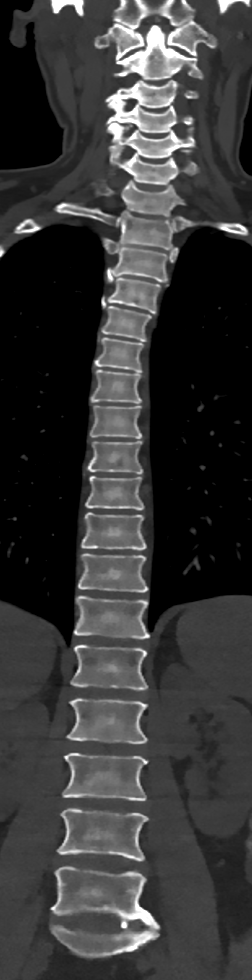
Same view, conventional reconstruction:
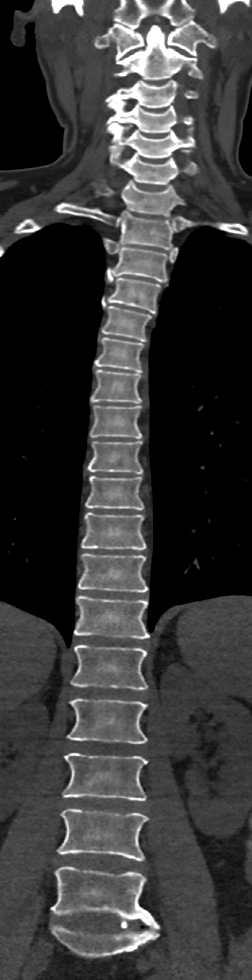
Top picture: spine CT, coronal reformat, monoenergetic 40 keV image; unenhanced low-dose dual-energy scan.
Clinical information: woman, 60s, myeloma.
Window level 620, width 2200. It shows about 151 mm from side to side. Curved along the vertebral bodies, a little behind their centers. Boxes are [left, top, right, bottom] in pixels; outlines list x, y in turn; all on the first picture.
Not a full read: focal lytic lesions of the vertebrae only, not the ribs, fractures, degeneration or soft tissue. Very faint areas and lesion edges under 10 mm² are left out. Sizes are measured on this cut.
Vertebrae in view: C1 to L5.
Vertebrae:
C1: [95, 21, 216, 59]
C2: [113, 25, 201, 79]
C3: [106, 80, 197, 107]
C4: [108, 101, 193, 132]
C5: [107, 124, 194, 158]
C6: [109, 146, 198, 184]
C7: [97, 181, 183, 216]
T1: [121, 211, 172, 249]
T2: [113, 247, 167, 281]
T3: [108, 278, 160, 313]
T4: [102, 306, 151, 341]
T5: [95, 338, 143, 371]
T6: [92, 370, 140, 403]
T7: [90, 405, 141, 438]
T8: [88, 442, 141, 473]
T9: [85, 476, 143, 509]
T10: [82, 513, 146, 549]
T11: [78, 554, 147, 592]
T12: [74, 596, 149, 638]
L1: [70, 646, 147, 689]
L2: [67, 699, 146, 743]
L3: [62, 753, 147, 800]
L4: [57, 809, 147, 860]
L5: [51, 867, 157, 927]
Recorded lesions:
Lytic lesion, 8 x 4 mm, at [128, 653, 136, 665].